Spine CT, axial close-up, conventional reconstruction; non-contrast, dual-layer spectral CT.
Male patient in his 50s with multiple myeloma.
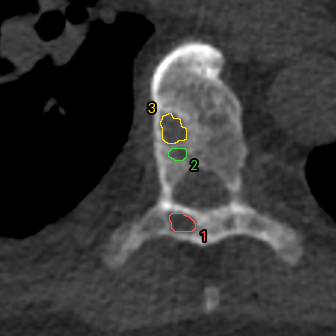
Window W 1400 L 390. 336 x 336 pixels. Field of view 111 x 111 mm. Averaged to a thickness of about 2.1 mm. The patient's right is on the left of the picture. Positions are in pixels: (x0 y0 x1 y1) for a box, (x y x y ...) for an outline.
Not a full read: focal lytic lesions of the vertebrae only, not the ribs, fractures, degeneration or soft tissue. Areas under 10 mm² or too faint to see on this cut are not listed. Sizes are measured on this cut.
The slice lies in the thoracic spine.
The slice cuts parts of T6 and T7.
T7 lies at (104 42 301 266).
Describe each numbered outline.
1. Focal osteolytic lesion, 9 x 5 mm, at (170 214 194 230).
2. 6 x 3 mm focal osteolytic lesion, at (169 149 185 159).
3. 10 x 8 mm focal osteolytic lesion, at (161 114 185 142).